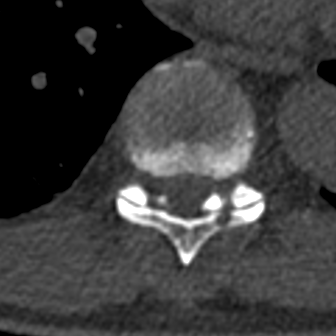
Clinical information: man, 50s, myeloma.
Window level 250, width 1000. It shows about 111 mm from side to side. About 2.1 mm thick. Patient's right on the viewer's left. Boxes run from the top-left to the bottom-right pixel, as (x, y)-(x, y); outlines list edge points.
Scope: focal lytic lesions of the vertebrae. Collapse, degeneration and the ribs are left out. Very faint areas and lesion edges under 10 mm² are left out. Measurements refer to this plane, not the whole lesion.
Axial CT of the spine, zoomed in, standard (polyenergetic) image; low-dose, no contrast.
The slice lies in the thoracic spine.
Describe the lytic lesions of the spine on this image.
| Finding | Size | Location |
|---|---|---|
| lytic lesion | 6 mm | (217, 208)-(230, 225) |